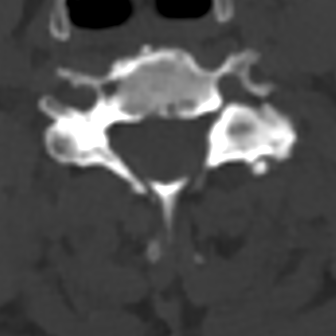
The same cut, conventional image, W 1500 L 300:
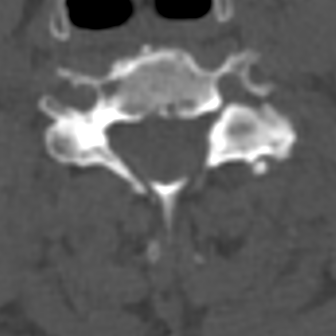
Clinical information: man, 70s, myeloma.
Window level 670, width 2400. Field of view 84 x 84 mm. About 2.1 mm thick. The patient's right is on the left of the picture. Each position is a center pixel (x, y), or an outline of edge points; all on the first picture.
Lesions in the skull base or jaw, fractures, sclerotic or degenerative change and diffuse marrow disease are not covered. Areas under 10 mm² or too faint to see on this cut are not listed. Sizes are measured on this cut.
Top picture: spine CT, axial close-up, monoenergetic 40 keV image; low-dose technique without contrast.
The slice lies in the cervical spine.
Findings:
[{"label": "focal lytic lesion", "size": "5 x 3 mm", "location": "center (110, 87)"}]